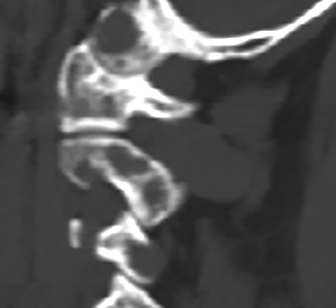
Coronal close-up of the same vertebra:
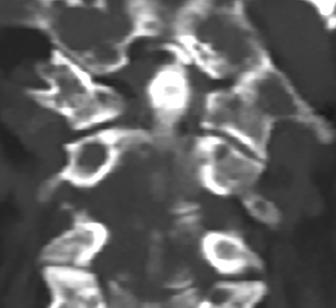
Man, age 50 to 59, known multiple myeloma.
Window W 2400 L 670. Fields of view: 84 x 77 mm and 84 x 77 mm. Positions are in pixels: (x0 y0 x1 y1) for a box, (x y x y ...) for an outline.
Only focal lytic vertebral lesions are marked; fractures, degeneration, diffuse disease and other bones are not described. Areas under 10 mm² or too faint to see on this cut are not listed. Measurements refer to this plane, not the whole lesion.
Spine CT, one level in sagittal and coronal reformats, 40 keV virtual monoenergetic image; low-dose, no contrast.
Cervical spine.
The pictures are centered on C2. Also in view: C1, C3 and C4.
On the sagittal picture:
- 1.2 x 0.6 cm osteolytic lesion, outline (111 144 125 148 132 160 145 161 146 171 123 175 105 153).
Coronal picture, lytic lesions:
- 0.8 x 0.6 cm osteolytic lesion, at (79 142 105 167).
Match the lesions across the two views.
The lesion at (105 144 147 176) (sagittal) is the one at (79 142 105 167) (coronal): 11 mm front to back, 7 mm side to side, 8 mm tall.